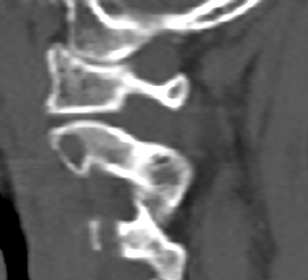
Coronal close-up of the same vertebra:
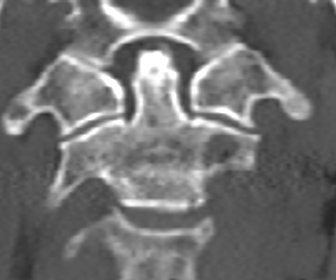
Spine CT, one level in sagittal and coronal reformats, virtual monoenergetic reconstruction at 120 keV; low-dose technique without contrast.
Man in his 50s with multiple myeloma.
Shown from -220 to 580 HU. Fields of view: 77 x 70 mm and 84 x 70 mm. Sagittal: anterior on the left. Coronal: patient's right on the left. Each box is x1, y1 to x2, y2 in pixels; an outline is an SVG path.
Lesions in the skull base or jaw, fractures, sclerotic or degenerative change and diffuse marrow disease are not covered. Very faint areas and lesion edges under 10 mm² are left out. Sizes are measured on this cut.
The pictures show the cervical spine.
The pictures are centered on C2. Neighbors in view: C1 and C3.
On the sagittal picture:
8 by 4 mm osteolytic lesion, at x1=60 y1=135 x2=81 y2=164.
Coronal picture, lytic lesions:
Osteolytic lesion, 9 by 7 mm, at x1=203 y1=135 x2=237 y2=162. Osteolytic lesion, 7 by 4 mm, at x1=169 y1=236 x2=195 y2=250.
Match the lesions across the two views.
The lesion at x1=60 y1=135 x2=81 y2=164 (sagittal) is the one at x1=203 y1=135 x2=237 y2=162 (coronal): 5 mm front to back, 9 mm side to side, 7 mm tall.